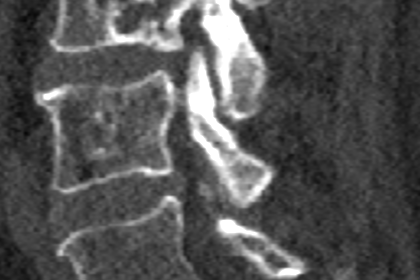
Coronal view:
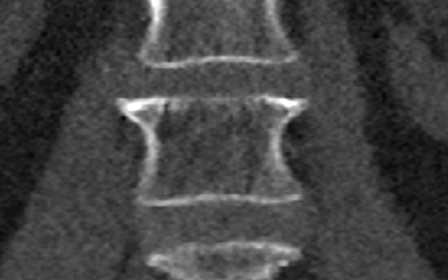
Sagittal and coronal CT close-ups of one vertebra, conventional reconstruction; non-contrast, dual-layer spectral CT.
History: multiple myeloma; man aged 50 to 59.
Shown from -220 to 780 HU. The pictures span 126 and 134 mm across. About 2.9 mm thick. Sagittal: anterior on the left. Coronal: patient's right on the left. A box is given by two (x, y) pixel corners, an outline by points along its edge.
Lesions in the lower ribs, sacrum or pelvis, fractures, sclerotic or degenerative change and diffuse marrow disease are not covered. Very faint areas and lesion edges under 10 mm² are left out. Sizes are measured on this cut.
The pictures show the lumbar spine.
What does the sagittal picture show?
Focal lytic lesion, partly visible, outline (154, 0) (170, 1) (160, 11) (160, 15) (145, 17) (130, 32) (123, 33) (118, 22) (125, 5) (151, 4). Focal lytic lesion, 2.5 x 0.7 cm, outline (65, 100) (79, 101) (83, 108) (82, 116) (85, 120) (79, 130) (82, 153) (85, 160) (91, 163) (91, 176) (83, 181) (79, 179) (79, 163) (70, 152) (66, 125) (60, 114).
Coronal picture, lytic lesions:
Focal lytic lesion, 1.9 x 0.8 cm, outline (243, 108) (251, 113) (264, 135) (258, 145) (261, 166) (254, 171) (250, 171) (243, 161) (243, 151) (246, 147) (243, 142) (248, 137) (243, 133) (237, 133) (233, 126).
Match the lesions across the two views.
The lesion at (60, 100)-(91, 181) (sagittal) is the one at (233, 108)-(264, 171) (coronal): 9 mm front to back, 9 mm side to side, 24 mm tall.